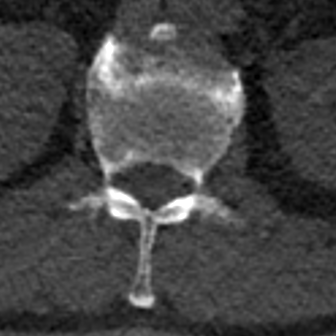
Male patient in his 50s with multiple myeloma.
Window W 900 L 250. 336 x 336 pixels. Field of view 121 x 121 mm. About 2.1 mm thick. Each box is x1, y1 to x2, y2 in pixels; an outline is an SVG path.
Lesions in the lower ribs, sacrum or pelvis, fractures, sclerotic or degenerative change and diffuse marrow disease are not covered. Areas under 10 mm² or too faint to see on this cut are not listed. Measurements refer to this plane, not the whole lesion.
Spine CT, axial close-up, conventional reconstruction; low-dose, no contrast.
Lumbar spine.
This is L1.
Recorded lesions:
No focal lytic lesion is marked on this image.